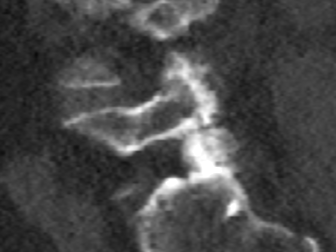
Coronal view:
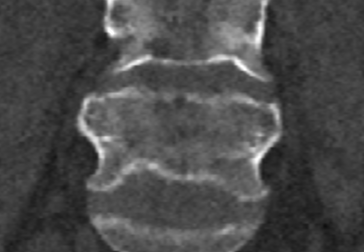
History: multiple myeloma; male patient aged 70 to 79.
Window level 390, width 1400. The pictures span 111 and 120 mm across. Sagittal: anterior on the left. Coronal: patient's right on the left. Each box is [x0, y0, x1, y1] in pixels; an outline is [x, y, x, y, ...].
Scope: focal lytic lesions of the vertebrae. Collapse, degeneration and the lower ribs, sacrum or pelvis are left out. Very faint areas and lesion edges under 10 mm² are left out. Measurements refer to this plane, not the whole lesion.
Spine CT, one level in sagittal and coronal reformats, conventional reconstruction; unenhanced low-dose dual-energy scan.
Lumbar spine.
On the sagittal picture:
Focal osteolytic lesion, 0.6 x 0.4 cm, at [109, 118, 126, 129].
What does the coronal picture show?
- Focal osteolytic lesion, 0.4 x 0.3 cm, at [261, 114, 272, 125].
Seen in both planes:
The lesion at [109, 118, 126, 129] (sagittal) is the one at [261, 114, 272, 125] (coronal): 6 mm front to back, 4 mm side to side, 4 mm tall.